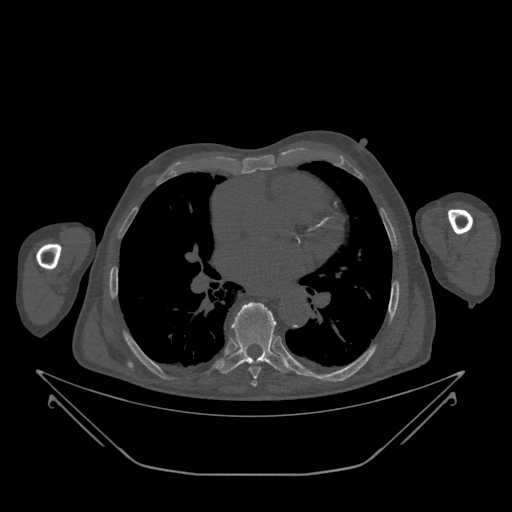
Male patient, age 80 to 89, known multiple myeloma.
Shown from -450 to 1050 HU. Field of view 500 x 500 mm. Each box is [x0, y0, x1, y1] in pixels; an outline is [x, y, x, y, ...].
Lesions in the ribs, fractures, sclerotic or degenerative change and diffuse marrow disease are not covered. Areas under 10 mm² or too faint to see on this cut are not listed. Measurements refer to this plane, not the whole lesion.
Transverse CT image of the body, conventional reconstruction; low-dose, no contrast.
The slice lies in the thoracic spine.
The vertebra's cross-section is at [220, 302, 288, 372].
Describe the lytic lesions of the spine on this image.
No focal lytic lesion is marked on this image.